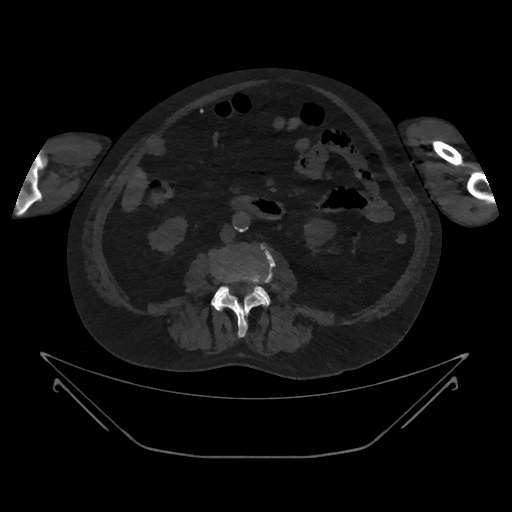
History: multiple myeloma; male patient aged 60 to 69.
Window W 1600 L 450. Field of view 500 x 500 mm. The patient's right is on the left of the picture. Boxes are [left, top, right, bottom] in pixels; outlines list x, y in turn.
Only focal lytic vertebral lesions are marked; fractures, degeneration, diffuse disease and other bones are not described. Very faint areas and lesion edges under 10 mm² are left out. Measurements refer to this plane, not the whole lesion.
Axial CT slice of the trunk, 40 keV virtual monoenergetic image; low-dose, no contrast.
The slice lies in the lumbar spine.
The slice cuts parts of L3 and L4.
Lesions:
No focal lytic lesion is marked on this image.